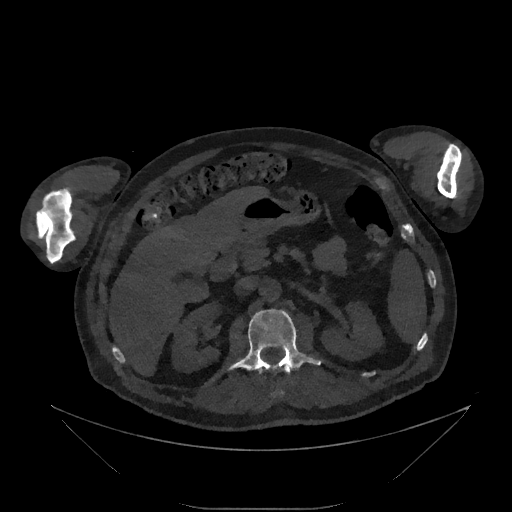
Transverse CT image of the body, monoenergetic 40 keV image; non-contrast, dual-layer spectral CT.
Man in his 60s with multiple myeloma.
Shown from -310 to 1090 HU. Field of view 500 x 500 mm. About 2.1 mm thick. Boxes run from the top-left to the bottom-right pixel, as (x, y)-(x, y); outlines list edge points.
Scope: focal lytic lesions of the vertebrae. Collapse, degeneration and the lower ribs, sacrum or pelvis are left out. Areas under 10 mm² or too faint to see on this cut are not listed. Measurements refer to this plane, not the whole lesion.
Region: lumbar spine.
Vertebra: (229, 309)-(320, 369).
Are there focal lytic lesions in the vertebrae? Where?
- Osteolytic lesion, 20 mm, at (250, 331)-(260, 350).